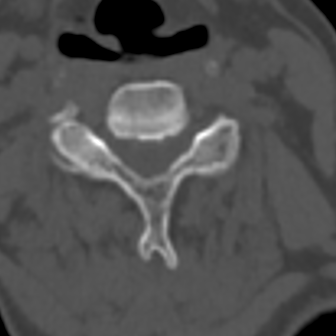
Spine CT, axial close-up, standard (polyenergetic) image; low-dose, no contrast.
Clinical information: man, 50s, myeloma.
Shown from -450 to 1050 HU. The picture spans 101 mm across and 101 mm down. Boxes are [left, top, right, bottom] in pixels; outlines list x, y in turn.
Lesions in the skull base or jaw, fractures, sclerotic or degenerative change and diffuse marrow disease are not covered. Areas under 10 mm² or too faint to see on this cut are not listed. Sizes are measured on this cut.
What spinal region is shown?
Cervical spine.
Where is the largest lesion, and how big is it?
No lytic lesion is recorded on this cut.